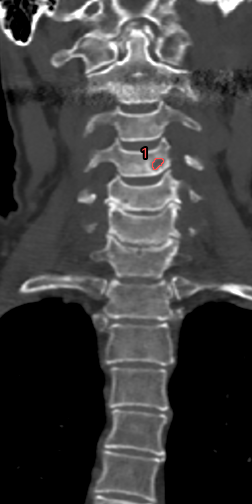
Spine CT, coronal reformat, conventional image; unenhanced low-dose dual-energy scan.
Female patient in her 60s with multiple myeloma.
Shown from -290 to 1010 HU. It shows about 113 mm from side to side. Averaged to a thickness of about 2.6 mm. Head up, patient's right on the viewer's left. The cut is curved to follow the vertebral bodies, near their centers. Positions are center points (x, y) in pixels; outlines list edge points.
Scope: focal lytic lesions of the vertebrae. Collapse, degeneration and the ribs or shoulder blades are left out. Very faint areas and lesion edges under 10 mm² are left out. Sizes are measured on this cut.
Levels shown: C1 to T6.
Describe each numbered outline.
1. Focal lytic lesion, 5 x 3 mm, at center (157, 163).